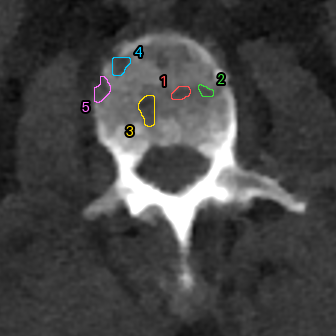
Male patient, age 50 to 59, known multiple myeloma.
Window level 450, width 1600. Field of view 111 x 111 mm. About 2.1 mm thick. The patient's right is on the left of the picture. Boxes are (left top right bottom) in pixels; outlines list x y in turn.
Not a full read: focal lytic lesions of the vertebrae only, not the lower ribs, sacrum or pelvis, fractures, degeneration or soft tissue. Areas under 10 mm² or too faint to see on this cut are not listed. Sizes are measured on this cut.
Axial CT slice, enlarged on the vertebra, virtual monoenergetic reconstruction at 40 keV; non-contrast, dual-layer spectral CT.
Lumbar spine.
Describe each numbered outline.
1. Lytic lesion, 0.6 x 0.4 cm, at (172 87 189 98).
2. Lytic lesion, 0.5 x 0.3 cm, at (199 85 212 95).
3. Lytic lesion, 1.0 x 0.5 cm, at (139 96 153 125).
4. Lytic lesion, 0.7 x 0.5 cm, at (113 58 129 74).
5. Lytic lesion, 0.8 x 0.5 cm, at (95 77 109 101).